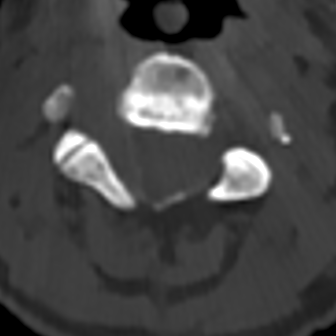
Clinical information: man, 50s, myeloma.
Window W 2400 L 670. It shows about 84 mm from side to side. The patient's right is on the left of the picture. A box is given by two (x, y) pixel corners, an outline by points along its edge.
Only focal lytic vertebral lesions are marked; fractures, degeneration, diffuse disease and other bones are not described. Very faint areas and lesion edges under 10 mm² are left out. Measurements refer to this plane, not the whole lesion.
Axial CT slice, enlarged on the vertebra, 40 keV virtual monoenergetic image; unenhanced low-dose dual-energy scan.
Levels in the slice: C2 and C3.
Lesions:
No focal lytic lesion is marked on this image.